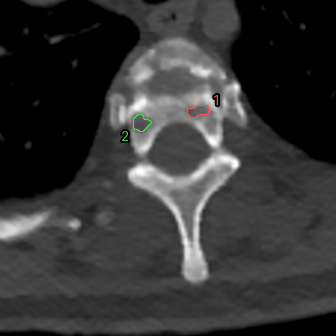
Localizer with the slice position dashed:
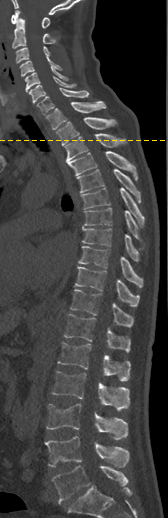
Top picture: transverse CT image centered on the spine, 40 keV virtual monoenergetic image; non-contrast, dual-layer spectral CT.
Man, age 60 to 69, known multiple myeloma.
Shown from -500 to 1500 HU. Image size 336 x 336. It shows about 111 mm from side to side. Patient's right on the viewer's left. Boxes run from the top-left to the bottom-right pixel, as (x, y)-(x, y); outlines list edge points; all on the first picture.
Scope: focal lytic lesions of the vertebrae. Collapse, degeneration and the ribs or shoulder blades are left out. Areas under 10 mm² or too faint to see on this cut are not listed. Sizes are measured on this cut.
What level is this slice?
Levels in the slice: T2 and T3.
The vertebra's cross-section is at (128, 89)-(237, 282).
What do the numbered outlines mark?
1. 0.7 x 0.3 cm focal lytic lesion, at (188, 106)-(207, 116).
2. 0.6 x 0.5 cm focal lytic lesion, at (134, 115)-(150, 130).